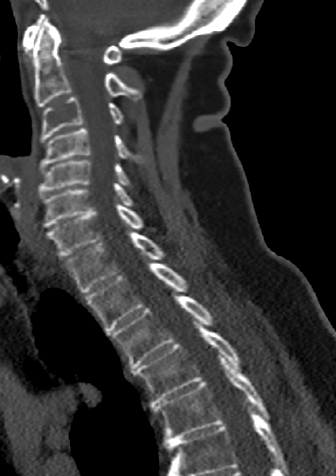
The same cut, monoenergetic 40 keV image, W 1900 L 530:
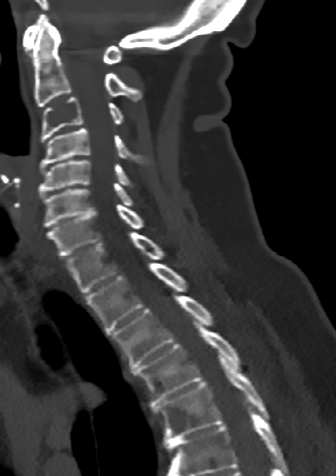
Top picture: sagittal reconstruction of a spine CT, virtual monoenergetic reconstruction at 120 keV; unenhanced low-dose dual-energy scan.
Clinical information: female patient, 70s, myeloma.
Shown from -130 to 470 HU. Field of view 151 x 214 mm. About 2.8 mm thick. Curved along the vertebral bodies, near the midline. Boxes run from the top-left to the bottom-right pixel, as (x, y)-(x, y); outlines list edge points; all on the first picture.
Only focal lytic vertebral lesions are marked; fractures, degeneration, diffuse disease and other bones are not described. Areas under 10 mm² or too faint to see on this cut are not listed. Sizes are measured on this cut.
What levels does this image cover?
The image shows C1 to T6.
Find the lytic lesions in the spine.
Focal osteolytic lesion, 0.4 x 0.3 cm, at (50, 67)-(57, 74).
Focal osteolytic lesion, 1.5 x 0.9 cm, at (48, 103)-(76, 126).
Focal osteolytic lesion, 0.4 x 0.3 cm, at (55, 206)-(64, 212).
Focal osteolytic lesion, 0.8 x 0.4 cm, at (152, 377)-(163, 391).
Focal osteolytic lesion, 1.5 x 1.1 cm, at (169, 406)-(199, 432).